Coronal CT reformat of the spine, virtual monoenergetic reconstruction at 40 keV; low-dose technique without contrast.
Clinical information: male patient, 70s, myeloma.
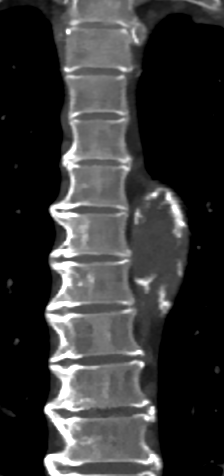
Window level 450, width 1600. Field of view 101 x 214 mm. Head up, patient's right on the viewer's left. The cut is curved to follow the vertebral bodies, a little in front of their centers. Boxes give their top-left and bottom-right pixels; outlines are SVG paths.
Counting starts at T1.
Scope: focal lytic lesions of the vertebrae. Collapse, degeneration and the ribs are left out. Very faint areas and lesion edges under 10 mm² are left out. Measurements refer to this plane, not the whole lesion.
Levels shown: T1 to T11.
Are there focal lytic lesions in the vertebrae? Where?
- 0.8 x 0.3 cm lytic lesion, at x1=112 y1=170 x2=119 y2=187.